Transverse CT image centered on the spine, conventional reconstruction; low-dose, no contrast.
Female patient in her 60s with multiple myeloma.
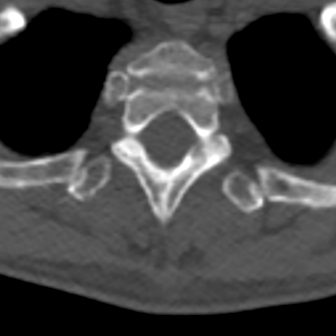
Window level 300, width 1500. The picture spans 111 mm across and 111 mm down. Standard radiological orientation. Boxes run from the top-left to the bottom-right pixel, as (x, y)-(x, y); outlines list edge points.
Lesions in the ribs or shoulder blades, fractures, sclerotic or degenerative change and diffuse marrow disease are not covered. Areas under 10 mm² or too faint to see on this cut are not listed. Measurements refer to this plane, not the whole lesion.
Thoracic spine.
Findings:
No focal lytic lesion is marked on this image.